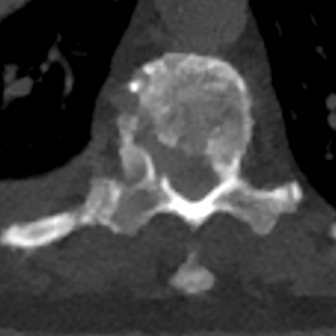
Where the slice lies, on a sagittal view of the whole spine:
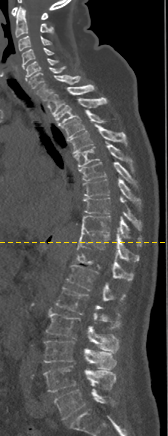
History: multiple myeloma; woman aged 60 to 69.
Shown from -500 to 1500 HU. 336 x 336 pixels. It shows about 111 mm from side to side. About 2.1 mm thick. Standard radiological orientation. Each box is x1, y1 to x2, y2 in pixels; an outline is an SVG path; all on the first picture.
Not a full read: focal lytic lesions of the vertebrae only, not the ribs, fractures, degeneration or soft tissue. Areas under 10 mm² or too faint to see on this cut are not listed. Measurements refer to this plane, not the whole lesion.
First image: transverse CT image centered on the spine, monoenergetic 40 keV image; unenhanced low-dose dual-energy scan.
The slice cuts parts of T9 and T10.
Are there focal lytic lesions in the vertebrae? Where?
- Osteolytic lesion, 16 x 9 mm, outline M148 124L157 140L162 145L173 148L176 154L168 167L160 172L155 167L154 160L146 147L134 140V137Z.